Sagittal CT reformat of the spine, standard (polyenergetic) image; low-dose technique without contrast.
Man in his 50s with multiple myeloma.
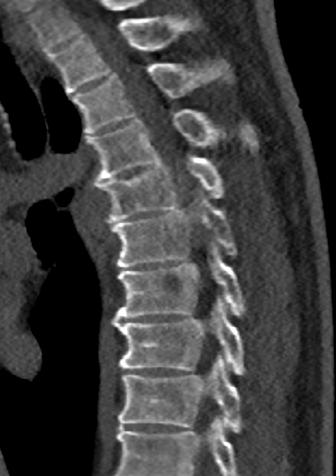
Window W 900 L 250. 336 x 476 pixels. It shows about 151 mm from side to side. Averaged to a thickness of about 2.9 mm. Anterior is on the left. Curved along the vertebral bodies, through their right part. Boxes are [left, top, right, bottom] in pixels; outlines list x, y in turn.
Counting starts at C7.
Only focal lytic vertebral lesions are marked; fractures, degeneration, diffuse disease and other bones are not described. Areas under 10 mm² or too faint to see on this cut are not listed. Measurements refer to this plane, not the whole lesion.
Vertebrae in view: C7 to T10.
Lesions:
Lytic lesion, 10 x 8 mm, at [163, 274, 179, 292].
In all, one lytic lesion on this image.